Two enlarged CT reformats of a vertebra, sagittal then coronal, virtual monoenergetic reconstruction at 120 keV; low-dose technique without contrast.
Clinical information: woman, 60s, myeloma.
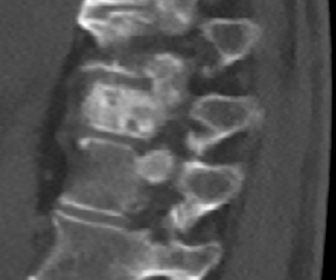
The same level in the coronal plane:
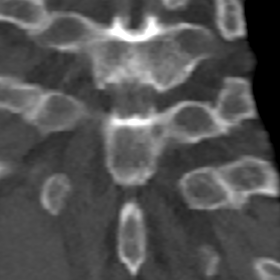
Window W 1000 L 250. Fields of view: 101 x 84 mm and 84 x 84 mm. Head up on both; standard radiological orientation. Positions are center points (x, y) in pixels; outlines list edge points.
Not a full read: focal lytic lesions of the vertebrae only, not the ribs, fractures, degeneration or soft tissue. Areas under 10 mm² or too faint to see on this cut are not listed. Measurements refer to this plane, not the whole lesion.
Region: thoracic spine.
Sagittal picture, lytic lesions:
| Label | Size on this cut | Position |
|---|---|---|
| focal lytic lesion | 9 x 6 mm | outline (213, 102) (227, 103) (229, 110) (238, 117) (228, 125) (223, 124) (210, 114) (210, 105) |
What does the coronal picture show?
| Finding | Size | Location |
|---|---|---|
| focal lytic lesion | 9 x 7 mm | outline (190, 107) (198, 109) (205, 116) (205, 122) (196, 130) (177, 122) (181, 111) |
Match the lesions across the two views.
Sagittal center (224, 113) matches coronal center (191, 118); AP 8 mm, transverse 8 mm, craniocaudal 7 mm.